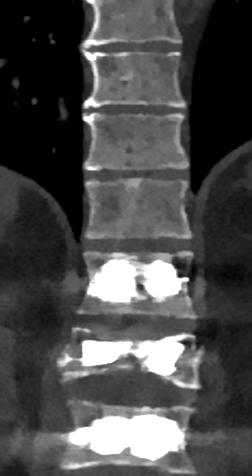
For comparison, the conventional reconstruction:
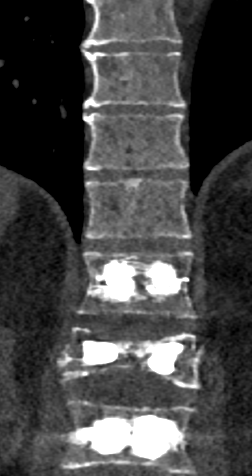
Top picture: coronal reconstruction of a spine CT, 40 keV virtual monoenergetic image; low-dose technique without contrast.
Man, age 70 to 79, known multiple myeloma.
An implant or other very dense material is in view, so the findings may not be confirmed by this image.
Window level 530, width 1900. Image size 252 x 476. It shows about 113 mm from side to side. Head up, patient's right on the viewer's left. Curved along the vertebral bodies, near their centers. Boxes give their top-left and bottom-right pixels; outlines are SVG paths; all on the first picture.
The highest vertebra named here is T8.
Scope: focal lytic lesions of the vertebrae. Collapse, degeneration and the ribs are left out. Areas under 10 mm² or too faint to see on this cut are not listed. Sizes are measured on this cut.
The image shows T8 to L2.
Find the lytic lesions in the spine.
| Finding | Size | Location |
|---|---|---|
| focal lytic lesion | 5 x 3 mm | x1=100 y1=15 x2=110 y2=21 |